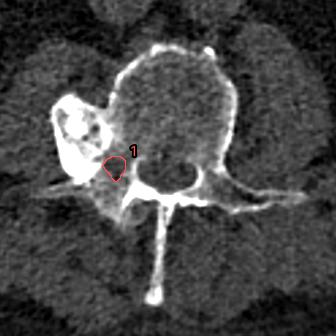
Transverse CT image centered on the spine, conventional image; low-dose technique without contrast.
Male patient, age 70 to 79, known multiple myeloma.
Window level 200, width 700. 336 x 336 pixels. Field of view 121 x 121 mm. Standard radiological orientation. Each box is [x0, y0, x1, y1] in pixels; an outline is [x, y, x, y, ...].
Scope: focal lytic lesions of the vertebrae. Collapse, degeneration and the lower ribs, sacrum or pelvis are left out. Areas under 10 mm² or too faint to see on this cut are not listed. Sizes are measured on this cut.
Region: lumbar spine.
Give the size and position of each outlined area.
1. 9 mm focal osteolytic lesion, at [104, 157, 124, 180].